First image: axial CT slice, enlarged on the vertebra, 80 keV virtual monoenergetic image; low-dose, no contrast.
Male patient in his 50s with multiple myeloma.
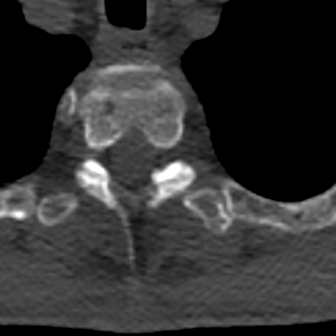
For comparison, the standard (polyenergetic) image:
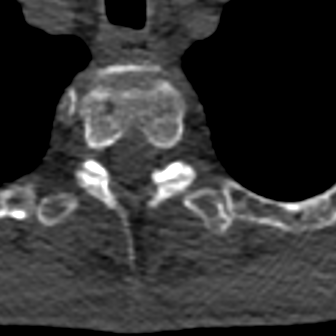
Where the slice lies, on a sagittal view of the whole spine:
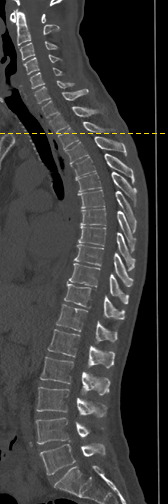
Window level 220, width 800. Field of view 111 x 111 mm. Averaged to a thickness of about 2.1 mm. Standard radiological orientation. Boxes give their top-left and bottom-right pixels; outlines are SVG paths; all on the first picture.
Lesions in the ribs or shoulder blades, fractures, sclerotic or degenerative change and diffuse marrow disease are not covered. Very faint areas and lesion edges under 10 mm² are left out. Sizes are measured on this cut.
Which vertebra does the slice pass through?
The slice cuts parts of T2 and T3.
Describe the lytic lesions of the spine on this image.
- Lytic lesion, 5 x 3 mm, at x1=105 y1=102 x2=115 y2=114.